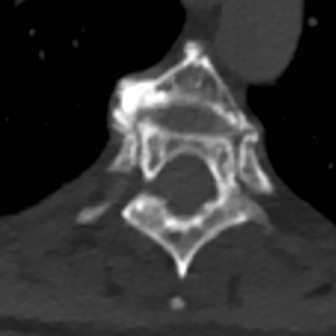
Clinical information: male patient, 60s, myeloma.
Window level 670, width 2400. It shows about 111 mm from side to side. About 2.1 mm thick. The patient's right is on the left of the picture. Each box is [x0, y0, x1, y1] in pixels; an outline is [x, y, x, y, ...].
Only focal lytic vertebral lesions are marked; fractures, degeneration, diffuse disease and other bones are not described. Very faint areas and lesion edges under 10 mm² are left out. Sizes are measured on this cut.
Spine CT, axial close-up, virtual monoenergetic reconstruction at 40 keV; unenhanced low-dose dual-energy scan.
The slice lies in the thoracic spine.
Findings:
6 x 4 mm focal lytic lesion, at [202, 75, 215, 91].
Total: one focal lytic lesion.